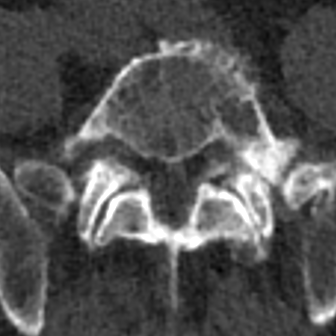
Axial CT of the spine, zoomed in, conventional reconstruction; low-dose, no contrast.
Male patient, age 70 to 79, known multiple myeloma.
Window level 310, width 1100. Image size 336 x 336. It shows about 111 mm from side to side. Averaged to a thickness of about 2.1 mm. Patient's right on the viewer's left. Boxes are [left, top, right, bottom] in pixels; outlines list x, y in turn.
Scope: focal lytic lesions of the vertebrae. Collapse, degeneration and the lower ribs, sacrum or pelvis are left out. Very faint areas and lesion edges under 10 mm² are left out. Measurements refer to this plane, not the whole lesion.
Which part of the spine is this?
Region: lumbar spine.
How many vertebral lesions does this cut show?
Two focal osteolytic lesions.
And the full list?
- 10 by 6 mm focal osteolytic lesion, at [142, 62, 159, 91].
- 15 by 10 mm focal osteolytic lesion, at [217, 101, 256, 135].